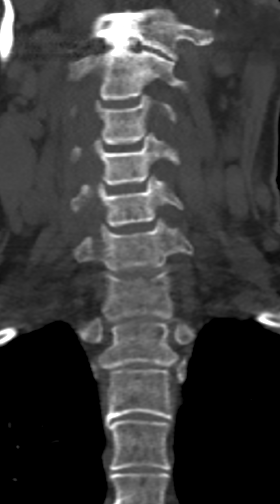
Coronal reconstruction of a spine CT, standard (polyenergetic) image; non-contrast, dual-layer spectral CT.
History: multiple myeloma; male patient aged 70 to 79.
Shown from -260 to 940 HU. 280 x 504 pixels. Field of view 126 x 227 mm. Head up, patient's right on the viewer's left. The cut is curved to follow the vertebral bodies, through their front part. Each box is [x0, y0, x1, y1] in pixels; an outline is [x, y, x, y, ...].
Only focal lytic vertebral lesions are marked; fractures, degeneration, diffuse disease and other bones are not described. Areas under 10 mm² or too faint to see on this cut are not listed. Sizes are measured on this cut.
Vertebrae in view: C1 to T4.
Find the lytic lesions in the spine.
| Finding | Size | Location |
|---|---|---|
| focal osteolytic lesion | 5 by 4 mm | [155, 327, 163, 338] |